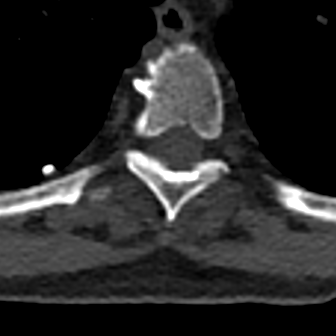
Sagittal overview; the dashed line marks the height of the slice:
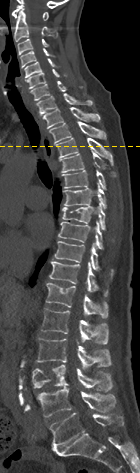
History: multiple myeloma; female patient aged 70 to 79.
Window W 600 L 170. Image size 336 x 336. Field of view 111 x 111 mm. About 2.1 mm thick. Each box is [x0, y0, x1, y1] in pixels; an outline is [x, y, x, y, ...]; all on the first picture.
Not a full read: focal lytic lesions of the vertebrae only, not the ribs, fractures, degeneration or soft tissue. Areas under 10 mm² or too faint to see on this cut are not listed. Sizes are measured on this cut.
First image: axial CT slice, enlarged on the vertebra, monoenergetic 80 keV image; low-dose, no contrast.
Level: T4.
Vertebra: [127, 47, 226, 220].
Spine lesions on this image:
No focal lytic lesion is marked on this image.